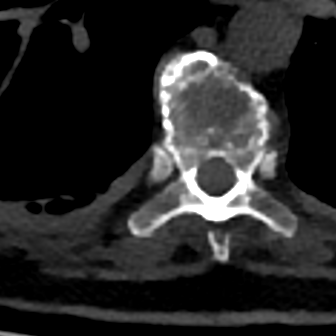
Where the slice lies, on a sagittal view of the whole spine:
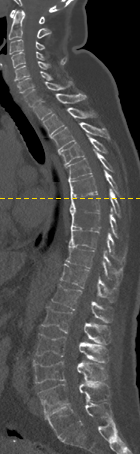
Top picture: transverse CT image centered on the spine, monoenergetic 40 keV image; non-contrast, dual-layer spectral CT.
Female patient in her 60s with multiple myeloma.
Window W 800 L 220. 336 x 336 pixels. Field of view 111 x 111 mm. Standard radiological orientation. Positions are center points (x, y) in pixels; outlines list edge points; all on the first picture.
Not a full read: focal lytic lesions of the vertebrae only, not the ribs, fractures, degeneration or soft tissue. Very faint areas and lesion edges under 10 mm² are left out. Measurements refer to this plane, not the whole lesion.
The slice cuts parts of T6 and T7.
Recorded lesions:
[{"label": "focal osteolytic lesion", "size": "25 by 20 mm", "location": "outline (198, 62) (206, 62) (223, 85) (235, 88) (247, 97) (247, 109) (227, 132) (217, 124) (210, 124) (197, 132) (191, 127) (185, 103) (178, 99) (191, 83) (202, 81) (201, 76) (191, 74) (191, 69)"},
{"label": "focal osteolytic lesion", "size": "6 by 4 mm", "location": "center (245, 159)"}]